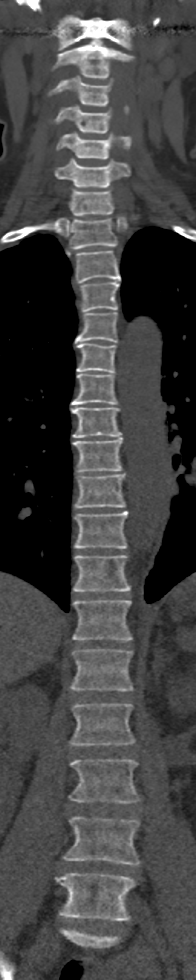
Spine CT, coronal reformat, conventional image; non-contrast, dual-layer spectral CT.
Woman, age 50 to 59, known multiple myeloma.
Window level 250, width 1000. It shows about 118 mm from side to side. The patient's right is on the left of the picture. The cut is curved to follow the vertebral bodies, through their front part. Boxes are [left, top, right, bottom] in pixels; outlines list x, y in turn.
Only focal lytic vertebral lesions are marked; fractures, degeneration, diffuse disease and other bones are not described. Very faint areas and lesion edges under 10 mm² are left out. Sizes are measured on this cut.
Vertebrae in view: C1 to L5.
Spine lesions on this image:
- Osteolytic lesion, 7 x 4 mm, at [75, 198, 83, 208].
- Osteolytic lesion, 12 x 6 mm, at [106, 559, 116, 578].